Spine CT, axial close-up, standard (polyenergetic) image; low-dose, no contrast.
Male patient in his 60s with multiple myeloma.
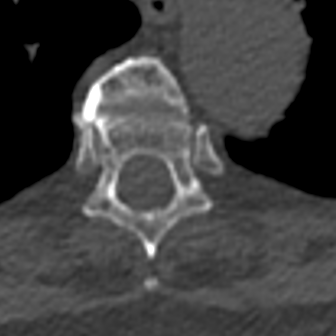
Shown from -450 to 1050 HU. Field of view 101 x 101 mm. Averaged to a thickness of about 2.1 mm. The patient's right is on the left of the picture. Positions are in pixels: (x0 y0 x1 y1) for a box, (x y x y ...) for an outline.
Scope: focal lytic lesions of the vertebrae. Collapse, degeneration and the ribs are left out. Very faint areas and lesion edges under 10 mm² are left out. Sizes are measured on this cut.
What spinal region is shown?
Region: thoracic spine.
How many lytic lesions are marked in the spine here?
One osteolytic lesion.
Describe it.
- Osteolytic lesion, 8 x 4 mm, at (133 67 156 82).